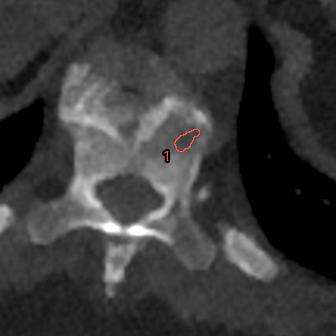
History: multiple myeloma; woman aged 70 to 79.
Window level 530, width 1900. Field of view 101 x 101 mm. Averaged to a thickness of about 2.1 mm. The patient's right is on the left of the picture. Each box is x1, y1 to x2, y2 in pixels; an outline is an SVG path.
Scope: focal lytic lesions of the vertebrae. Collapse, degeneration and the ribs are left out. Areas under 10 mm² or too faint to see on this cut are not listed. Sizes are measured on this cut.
Axial CT of the spine, zoomed in, monoenergetic 40 keV image; non-contrast, dual-layer spectral CT.
The slice lies in the thoracic spine.
The vertebra's cross-section is at x1=28 y1=67 x2=214 y2=269.
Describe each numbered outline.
1. 8 x 4 mm focal lytic lesion, at x1=175 y1=130 x2=198 y2=150.